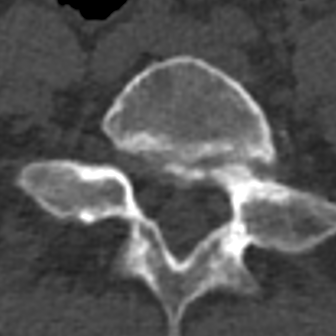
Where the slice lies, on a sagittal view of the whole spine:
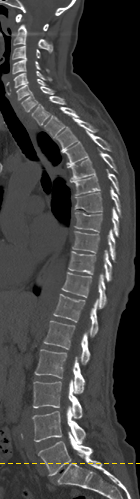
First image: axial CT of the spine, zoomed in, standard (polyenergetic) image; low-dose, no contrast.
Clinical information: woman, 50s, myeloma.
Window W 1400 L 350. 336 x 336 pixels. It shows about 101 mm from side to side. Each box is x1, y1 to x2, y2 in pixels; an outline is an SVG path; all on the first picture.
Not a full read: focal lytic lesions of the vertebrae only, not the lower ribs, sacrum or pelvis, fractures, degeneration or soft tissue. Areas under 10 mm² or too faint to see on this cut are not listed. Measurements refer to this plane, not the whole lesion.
Level: L5.
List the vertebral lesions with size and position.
0.7 x 0.6 cm focal osteolytic lesion, at x1=152 y1=69 x2=171 y2=87.
Total: one focal osteolytic lesion.